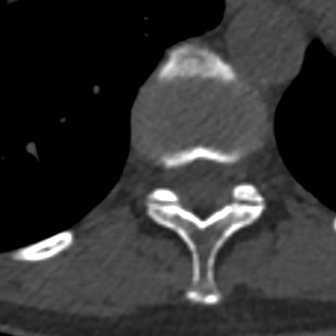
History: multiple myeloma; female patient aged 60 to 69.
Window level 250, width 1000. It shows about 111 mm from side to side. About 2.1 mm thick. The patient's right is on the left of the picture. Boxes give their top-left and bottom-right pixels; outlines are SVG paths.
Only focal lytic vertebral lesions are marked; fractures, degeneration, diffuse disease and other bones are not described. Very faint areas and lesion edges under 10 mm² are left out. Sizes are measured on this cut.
Axial CT slice, enlarged on the vertebra, standard (polyenergetic) image; unenhanced low-dose dual-energy scan.
Thoracic spine.
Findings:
No focal lytic lesion is marked on this image.